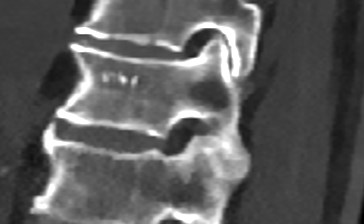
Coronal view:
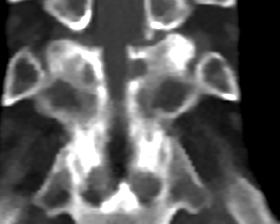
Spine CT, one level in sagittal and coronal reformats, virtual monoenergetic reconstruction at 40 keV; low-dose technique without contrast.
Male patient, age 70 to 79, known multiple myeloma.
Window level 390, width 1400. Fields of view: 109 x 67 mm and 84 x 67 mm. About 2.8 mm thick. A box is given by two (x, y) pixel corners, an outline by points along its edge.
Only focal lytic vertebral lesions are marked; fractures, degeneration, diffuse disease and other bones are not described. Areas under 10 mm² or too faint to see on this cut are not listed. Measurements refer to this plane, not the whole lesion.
The pictures show the thoracic spine.
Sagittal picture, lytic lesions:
Osteolytic lesion, 11 by 7 mm, at (191, 82)-(225, 107).
Osteolytic lesion, 10 by 6 mm, at (169, 184)-(199, 202).
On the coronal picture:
- Osteolytic lesion, 9 by 7 mm, at (157, 82)-(184, 107).
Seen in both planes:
The lesion at (191, 82)-(225, 107) (sagittal) is the one at (157, 82)-(184, 107) (coronal): 10 mm front to back, 8 mm side to side, 8 mm tall.